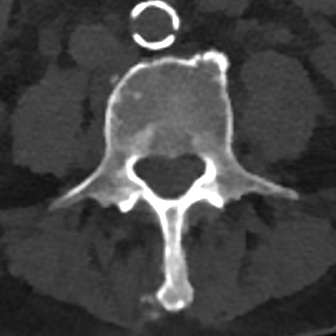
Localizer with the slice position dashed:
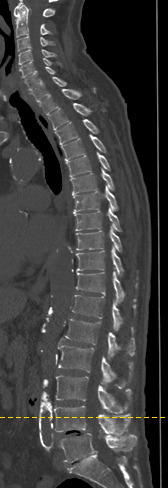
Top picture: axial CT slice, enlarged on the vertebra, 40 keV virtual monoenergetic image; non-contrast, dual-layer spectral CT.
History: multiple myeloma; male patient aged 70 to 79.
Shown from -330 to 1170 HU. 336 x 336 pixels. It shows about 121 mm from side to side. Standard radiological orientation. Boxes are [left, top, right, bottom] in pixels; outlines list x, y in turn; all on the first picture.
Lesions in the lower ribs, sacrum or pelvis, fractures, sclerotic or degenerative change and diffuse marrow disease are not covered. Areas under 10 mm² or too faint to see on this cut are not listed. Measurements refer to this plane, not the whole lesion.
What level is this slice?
The slice passes through L4.
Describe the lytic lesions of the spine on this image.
No lytic lesion was outlined on this cut.